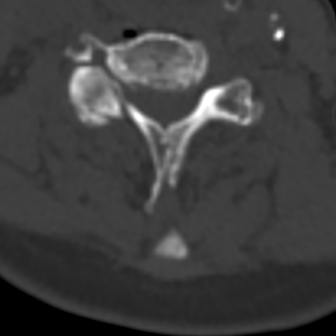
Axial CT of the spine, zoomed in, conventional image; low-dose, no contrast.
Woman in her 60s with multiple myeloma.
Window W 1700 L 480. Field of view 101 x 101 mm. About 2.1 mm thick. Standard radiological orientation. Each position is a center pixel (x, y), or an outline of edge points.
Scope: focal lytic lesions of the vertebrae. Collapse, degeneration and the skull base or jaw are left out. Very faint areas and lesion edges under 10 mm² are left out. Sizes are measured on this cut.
Region: cervical spine.
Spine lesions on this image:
7 by 3 mm osteolytic lesion, at center (167, 46).
In all, one osteolytic lesion on this image.